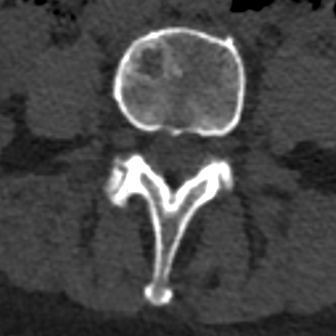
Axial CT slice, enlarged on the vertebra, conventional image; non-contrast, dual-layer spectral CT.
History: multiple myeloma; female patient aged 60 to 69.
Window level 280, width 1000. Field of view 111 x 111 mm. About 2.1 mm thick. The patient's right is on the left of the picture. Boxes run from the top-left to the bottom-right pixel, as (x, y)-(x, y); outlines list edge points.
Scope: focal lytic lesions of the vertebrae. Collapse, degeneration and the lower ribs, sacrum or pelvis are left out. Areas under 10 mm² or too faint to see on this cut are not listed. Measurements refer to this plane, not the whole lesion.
Lumbar spine.
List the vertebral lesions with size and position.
- Lytic lesion, 10 mm, at (140, 48)-(163, 77).